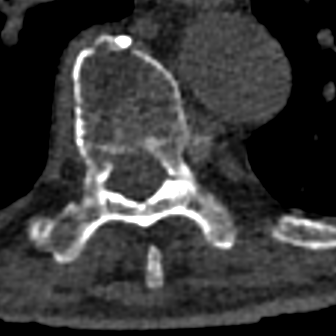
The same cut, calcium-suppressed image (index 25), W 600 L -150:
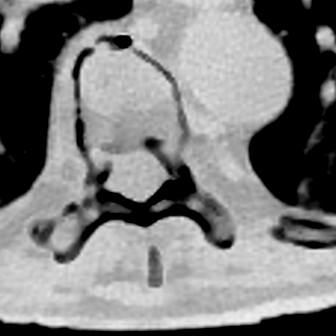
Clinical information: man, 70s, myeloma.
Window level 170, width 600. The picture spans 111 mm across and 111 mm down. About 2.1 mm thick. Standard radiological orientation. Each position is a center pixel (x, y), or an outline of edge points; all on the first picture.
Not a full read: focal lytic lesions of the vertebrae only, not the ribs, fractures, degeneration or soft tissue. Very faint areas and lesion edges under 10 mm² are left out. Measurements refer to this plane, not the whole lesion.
First image: axial CT slice, enlarged on the vertebra, standard (polyenergetic) image; non-contrast, dual-layer spectral CT.
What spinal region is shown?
The slice lies in the thoracic spine.
Levels in the slice: T8 and T9.
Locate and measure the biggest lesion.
32 by 19 mm lytic lesion, outline (99, 45) (105, 45) (109, 51) (129, 51) (138, 60) (135, 87) (128, 97) (123, 97) (112, 108) (111, 141) (93, 141) (89, 137) (101, 119) (101, 112) (89, 110) (80, 81) (83, 64) (95, 54); attenuation near 0 HU.
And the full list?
32 by 19 mm lytic lesion, outline (99, 45) (105, 45) (109, 51) (129, 51) (138, 60) (135, 87) (128, 97) (123, 97) (112, 108) (111, 141) (93, 141) (89, 137) (101, 119) (101, 112) (89, 110) (80, 81) (83, 64) (95, 54); attenuation near 0 HU.
6 by 4 mm lytic lesion, at center (99, 156).
6 by 4 mm lytic lesion, at center (145, 105).